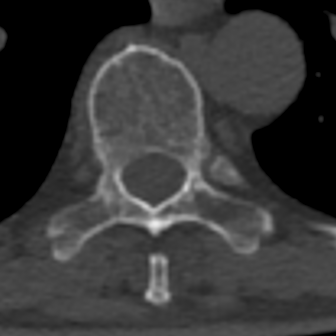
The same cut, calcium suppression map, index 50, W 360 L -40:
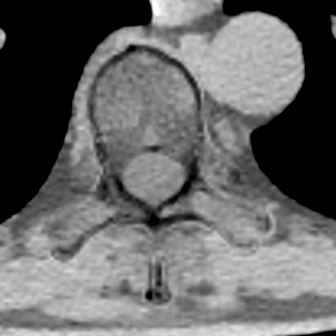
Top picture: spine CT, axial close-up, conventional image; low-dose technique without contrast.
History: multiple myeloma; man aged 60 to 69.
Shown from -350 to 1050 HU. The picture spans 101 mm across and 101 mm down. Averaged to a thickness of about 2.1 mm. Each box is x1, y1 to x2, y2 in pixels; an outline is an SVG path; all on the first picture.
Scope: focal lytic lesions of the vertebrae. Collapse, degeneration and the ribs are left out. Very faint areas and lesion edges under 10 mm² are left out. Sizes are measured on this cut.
Region: thoracic spine.
Vertebra: x1=48 y1=45 x2=265 y2=259.
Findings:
5 x 3 mm lytic lesion, at x1=145 y1=127 x2=154 y2=144.